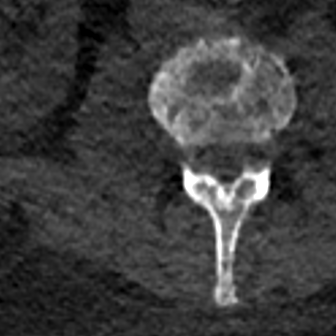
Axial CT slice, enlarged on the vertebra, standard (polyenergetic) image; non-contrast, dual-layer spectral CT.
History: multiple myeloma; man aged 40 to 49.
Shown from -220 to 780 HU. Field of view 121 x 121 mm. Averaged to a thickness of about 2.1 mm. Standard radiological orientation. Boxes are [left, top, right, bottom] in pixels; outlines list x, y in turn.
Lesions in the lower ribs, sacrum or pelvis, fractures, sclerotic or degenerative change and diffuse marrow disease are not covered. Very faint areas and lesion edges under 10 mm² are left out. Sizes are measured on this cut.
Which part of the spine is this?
Region: lumbar spine.
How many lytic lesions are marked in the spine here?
Two focal osteolytic lesions.
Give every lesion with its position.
- Focal osteolytic lesion, 8 by 3 mm, seen as 2 separate areas, of which the first was measured, [170, 99, 185, 117] and [190, 120, 201, 131].
- Focal osteolytic lesion, 5 by 3 mm, at [257, 98, 266, 112].